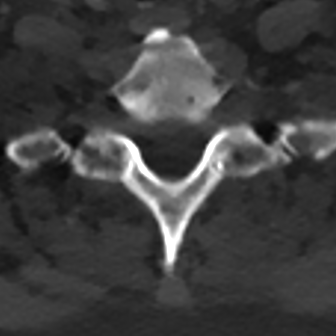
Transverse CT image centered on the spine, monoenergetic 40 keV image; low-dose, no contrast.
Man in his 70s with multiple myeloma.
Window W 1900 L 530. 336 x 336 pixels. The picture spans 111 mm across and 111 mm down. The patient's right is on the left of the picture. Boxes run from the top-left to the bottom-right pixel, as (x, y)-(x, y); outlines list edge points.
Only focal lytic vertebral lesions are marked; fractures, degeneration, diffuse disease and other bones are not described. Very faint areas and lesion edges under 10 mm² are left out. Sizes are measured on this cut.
The slice lies in the cervical and thoracic spine.
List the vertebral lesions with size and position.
| Label | Size on this cut | Position |
|---|---|---|
| osteolytic lesion | 0.8 x 0.5 cm | (129, 73)-(149, 90) |